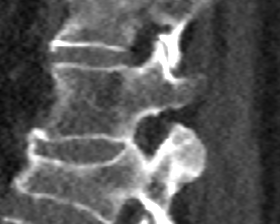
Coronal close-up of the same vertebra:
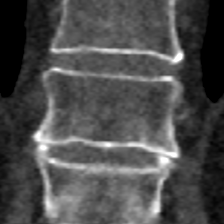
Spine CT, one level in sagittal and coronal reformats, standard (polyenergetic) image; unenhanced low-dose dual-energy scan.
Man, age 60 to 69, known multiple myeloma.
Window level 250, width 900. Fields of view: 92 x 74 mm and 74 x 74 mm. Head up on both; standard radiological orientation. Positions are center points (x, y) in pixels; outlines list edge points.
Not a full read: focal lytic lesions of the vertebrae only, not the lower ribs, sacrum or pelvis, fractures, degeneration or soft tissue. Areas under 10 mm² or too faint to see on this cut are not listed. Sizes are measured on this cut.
The pictures show the thoracic and lumbar spine.
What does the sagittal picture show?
| Label | Size on this cut | Position |
|---|---|---|
| focal osteolytic lesion | 1.2 x 0.8 cm | center (108, 89) |
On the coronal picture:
| Label | Size on this cut | Position |
|---|---|---|
| focal osteolytic lesion | 1.2 x 0.7 cm | center (63, 91) |
| focal osteolytic lesion | 0.8 x 0.6 cm | center (102, 190) |
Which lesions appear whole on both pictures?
The lesion at center (108, 89) (sagittal) is the one at center (63, 91) (coronal): 8 mm front to back, 7 mm side to side, 11 mm tall.